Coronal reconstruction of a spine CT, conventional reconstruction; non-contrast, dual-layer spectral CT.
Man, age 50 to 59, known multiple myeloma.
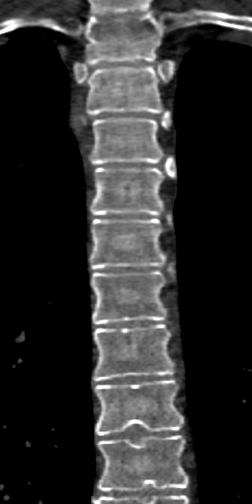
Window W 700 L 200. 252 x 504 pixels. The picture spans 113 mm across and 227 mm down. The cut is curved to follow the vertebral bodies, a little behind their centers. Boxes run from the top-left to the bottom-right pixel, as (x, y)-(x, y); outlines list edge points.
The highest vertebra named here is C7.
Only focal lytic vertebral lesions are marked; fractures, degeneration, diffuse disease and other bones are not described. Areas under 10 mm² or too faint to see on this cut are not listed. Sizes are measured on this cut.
Vertebrae in view: C7 to T10.
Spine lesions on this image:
2.9 x 1.1 cm focal lytic lesion, at (91, 14)-(155, 38).